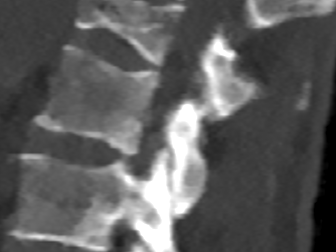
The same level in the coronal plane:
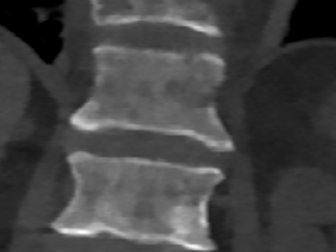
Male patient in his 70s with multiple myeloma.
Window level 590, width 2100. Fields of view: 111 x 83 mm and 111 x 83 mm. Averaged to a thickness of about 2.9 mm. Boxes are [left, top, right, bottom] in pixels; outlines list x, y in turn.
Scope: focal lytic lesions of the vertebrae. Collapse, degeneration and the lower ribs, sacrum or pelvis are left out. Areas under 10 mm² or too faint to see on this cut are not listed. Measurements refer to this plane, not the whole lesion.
Two enlarged CT reformats of a vertebra, sagittal then coronal, 40 keV virtual monoenergetic image; non-contrast, dual-layer spectral CT.
Thoracic and lumbar spine.
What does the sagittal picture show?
[{"label": "focal osteolytic lesion", "size": "13 mm", "location": "[84, 92, 118, 114]"}]
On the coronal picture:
[{"label": "focal osteolytic lesion", "size": "6 mm", "location": "[137, 81, 151, 96]"},
{"label": "focal osteolytic lesion", "size": "16 mm", "location": "outline [168, 81, 190, 92, 209, 92, 210, 104, 207, 107, 182, 109, 182, 104, 174, 100, 171, 95, 165, 97, 162, 94]"}]
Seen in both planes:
Sagittal [84, 92, 118, 114] matches coronal [162, 81, 210, 109]; AP 11 mm, transverse 16 mm, craniocaudal 9 mm.